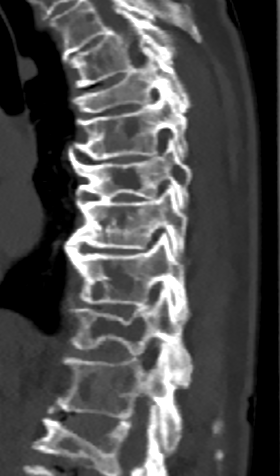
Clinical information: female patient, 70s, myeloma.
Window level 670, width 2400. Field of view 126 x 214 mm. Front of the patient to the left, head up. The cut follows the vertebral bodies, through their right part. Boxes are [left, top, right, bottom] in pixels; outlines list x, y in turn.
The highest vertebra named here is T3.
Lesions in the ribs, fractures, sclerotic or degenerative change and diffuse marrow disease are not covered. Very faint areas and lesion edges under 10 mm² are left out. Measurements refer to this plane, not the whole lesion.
Sagittal reconstruction of a spine CT, virtual monoenergetic reconstruction at 40 keV; low-dose technique without contrast.
The image shows T3 to L2.
Recorded lesions:
[{"label": "lytic lesion", "size": "partly visible", "location": "[42, 0, 52, 6]"},
{"label": "lytic lesion", "size": "1.0 x 0.7 cm", "location": "[123, 117, 137, 138]"},
{"label": "lytic lesion", "size": "1.5 x 1.0 cm", "location": "outline [129, 168, 133, 168, 139, 177, 140, 186, 137, 189, 122, 188, 120, 185, 115, 184, 112, 179, 113, 169, 124, 170]"},
{"label": "lytic lesion", "size": "1.7 x 0.9 cm", "location": "outline [111, 207, 134, 207, 135, 211, 126, 212, 123, 227, 120, 227, 117, 224, 117, 217, 115, 214, 109, 218, 109, 222, 103, 227, 100, 221, 108, 217, 108, 210]"},
{"label": "lytic lesion", "size": "1.9 x 1.1 cm", "location": "seen as 2 separate areas, of which the first was measured, outline [104, 261, 110, 261, 113, 265, 119, 263, 124, 265, 125, 271, 133, 279, 133, 287, 128, 294, 120, 293, 108, 283, 110, 278, 104, 270] and [91, 281, 103, 299]"},
{"label": "lytic lesion", "size": "1.6 x 0.9 cm", "location": "seen as 3 separate areas, of which the first was measured, outline [99, 317, 104, 318, 106, 321, 117, 321, 126, 332, 122, 335, 108, 332, 93, 337, 91, 335, 91, 327], [127, 320, 144, 341] and [152, 318, 167, 329]"},
{"label": "lytic lesion", "size": "1.3 x 0.7 cm", "location": "[78, 373, 96, 401]"},
{"label": "lytic lesion", "size": "0.9 x 0.5 cm", "location": "[60, 439, 78, 452]"}]